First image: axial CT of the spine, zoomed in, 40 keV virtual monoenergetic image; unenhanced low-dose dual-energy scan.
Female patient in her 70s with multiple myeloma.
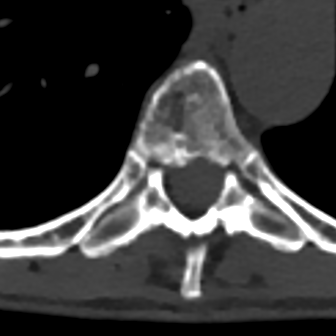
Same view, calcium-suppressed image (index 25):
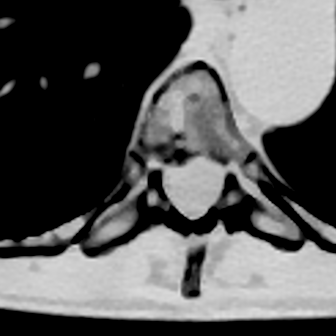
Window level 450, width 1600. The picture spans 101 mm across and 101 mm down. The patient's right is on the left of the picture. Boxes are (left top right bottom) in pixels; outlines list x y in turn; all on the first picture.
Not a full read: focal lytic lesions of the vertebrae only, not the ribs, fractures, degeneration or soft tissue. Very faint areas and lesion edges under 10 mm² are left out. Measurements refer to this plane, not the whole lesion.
Region: thoracic spine.
The slice cuts parts of T5 and T6.
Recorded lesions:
Osteolytic lesion, 12 by 7 mm, at (159 91 183 128).
In all, one osteolytic lesion on this image.